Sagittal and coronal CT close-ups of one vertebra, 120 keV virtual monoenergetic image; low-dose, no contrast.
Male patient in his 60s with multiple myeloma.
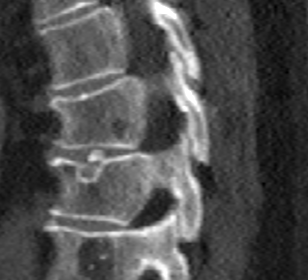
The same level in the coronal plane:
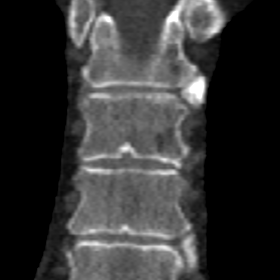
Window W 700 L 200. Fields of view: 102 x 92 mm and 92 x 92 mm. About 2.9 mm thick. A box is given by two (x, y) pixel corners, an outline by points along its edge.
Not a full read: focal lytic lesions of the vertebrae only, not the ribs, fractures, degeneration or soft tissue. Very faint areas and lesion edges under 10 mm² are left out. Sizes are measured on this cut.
Region: thoracic spine.
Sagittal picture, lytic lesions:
Focal osteolytic lesion, 7 by 5 mm, at (111, 119)-(125, 138). Focal osteolytic lesion, partly shown, at (79, 237)-(113, 279).
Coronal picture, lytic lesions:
9 by 6 mm focal osteolytic lesion, at (155, 128)-(174, 152).
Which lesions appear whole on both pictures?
The lesion at (111, 119)-(125, 138) (sagittal) is the one at (155, 128)-(174, 152) (coronal): 5 mm front to back, 6 mm side to side, 8 mm tall.